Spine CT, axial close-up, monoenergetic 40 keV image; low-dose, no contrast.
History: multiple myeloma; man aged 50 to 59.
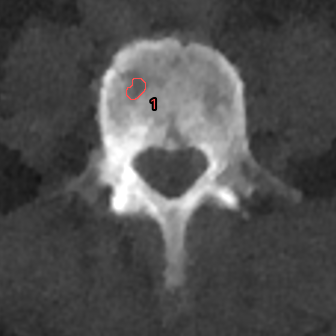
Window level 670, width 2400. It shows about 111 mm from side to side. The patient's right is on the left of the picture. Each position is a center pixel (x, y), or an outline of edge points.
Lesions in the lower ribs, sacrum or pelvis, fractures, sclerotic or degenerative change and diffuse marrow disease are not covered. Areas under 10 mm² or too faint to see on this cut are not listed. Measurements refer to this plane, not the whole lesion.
Lumbar spine.
This is L4.
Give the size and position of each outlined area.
1. Lytic lesion, 0.7 x 0.5 cm, at center (135, 88).